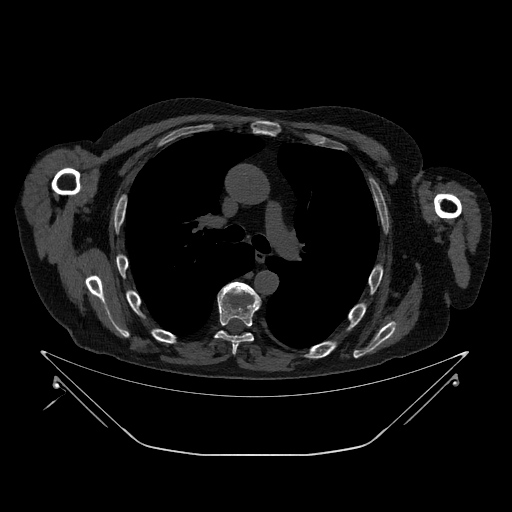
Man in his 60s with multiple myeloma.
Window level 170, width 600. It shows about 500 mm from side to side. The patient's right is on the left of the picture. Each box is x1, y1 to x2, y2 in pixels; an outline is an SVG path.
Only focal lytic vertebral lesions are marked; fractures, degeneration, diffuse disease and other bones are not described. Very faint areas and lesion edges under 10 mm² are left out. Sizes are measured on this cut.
Axial CT slice of the trunk, 80 keV virtual monoenergetic image; low-dose technique without contrast.
Thoracic spine.
The slice cuts parts of T6 and T7.
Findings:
Focal lytic lesion, 29 x 20 mm, outline M243 292L247 294L248 293L253 298V302L249 303L246 306V308L248 309V311L246 312H243V309L241 307L233 309L231 304L228 302L229 299L226 294L239 295Z.
Summary: one focal lytic lesion.